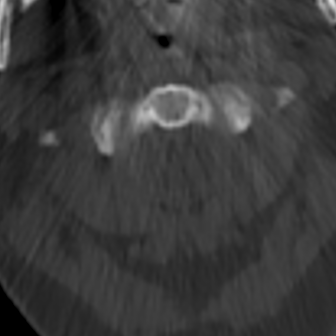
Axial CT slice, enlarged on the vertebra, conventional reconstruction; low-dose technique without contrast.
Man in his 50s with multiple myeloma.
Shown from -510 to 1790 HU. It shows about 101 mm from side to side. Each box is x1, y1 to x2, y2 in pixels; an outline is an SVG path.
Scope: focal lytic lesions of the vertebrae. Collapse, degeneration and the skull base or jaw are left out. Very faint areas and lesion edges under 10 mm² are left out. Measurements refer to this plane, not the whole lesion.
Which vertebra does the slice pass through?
The slice cuts parts of C1 and C2.
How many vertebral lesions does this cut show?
No lytic lesion was outlined on this cut.